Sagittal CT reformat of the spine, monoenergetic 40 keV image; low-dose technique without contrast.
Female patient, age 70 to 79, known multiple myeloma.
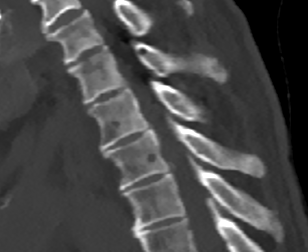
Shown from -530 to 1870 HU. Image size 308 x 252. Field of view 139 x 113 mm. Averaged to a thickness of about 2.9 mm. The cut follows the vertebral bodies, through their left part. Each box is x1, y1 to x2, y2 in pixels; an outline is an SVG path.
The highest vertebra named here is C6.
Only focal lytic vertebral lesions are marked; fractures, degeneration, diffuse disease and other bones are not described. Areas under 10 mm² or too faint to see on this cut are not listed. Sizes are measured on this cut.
The image shows C6 to T5.
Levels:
C6: x1=31 y1=0 x2=80 y2=32
C7: x1=47 y1=0 x2=186 y2=63
T1: x1=68 y1=43 x2=225 y2=103
T2: x1=88 y1=82 x2=195 y2=148
T3: x1=103 y1=123 x2=262 y2=189
T4: x1=125 y1=163 x2=282 y2=238
T5: x1=135 y1=200 x2=261 y2=251
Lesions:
- Focal lytic lesion, 10 mm, at x1=105 y1=121 x2=119 y2=140.
- Focal lytic lesion, 6 mm, at x1=125 y1=164 x2=136 y2=173.
- Focal lytic lesion, 10 mm, at x1=137 y1=197 x2=156 y2=207.
- Focal lytic lesion, 7 mm, at x1=151 y1=235 x2=162 y2=249.